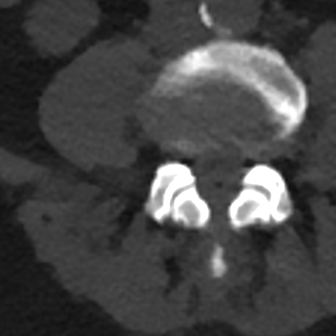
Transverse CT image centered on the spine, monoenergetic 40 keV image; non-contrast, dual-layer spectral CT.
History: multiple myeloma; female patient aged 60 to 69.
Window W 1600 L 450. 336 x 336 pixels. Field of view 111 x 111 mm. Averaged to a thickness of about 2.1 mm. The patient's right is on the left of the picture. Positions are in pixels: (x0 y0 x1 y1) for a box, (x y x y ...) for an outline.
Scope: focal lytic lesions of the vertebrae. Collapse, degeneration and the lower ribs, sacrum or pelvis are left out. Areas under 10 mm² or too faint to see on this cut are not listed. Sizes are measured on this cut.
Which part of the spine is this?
Region: lumbar spine.
The slice cuts parts of L4 and L5.
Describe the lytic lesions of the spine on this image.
No focal lytic lesion is marked on this image.